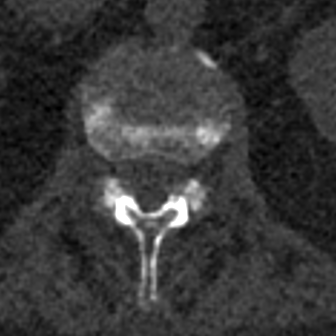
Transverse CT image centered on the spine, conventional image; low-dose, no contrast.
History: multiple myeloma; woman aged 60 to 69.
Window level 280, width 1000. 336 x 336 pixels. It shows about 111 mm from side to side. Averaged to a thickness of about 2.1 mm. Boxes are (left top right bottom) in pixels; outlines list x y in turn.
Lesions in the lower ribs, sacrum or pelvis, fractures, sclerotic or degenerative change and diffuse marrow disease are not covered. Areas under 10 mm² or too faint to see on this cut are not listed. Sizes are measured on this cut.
Lumbar spine.
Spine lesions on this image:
No lytic lesion is recorded on this cut.